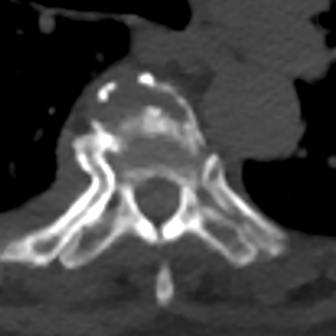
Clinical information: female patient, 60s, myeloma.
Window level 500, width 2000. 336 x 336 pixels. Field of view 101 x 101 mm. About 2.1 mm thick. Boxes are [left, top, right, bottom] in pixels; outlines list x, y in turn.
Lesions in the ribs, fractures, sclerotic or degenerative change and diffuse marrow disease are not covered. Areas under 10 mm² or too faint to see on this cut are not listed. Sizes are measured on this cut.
Axial CT slice, enlarged on the vertebra, monoenergetic 40 keV image; unenhanced low-dose dual-energy scan.
Thoracic spine.
Levels in the slice: T5 and T6.
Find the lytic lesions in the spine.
| Label | Size on this cut | Position |
|---|---|---|
| focal lytic lesion | 26 mm | outline [129, 80, 156, 93, 168, 93, 173, 101, 185, 110, 185, 117, 178, 121, 158, 105, 145, 105, 139, 114, 128, 115, 117, 126, 100, 121, 99, 103, 106, 102, 121, 84] |